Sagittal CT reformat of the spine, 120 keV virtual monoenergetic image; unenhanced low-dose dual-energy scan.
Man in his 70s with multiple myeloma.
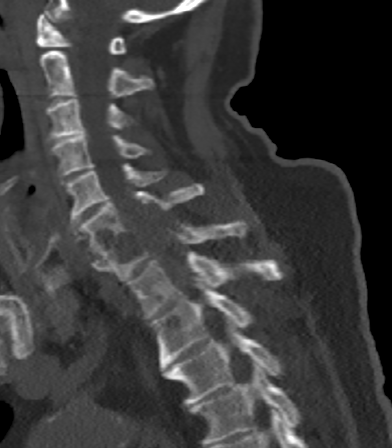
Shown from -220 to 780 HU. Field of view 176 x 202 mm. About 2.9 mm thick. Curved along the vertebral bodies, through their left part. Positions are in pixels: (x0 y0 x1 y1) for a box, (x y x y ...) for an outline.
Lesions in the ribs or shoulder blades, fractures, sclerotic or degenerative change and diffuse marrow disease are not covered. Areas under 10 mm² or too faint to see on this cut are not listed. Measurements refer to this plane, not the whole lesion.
Levels shown: C1 to T5.
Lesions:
- Focal lytic lesion, 5 x 2 mm, at (105 217 115 222).
- Focal lytic lesion, 23 x 14 mm, at (96 229 142 263).
- Focal lytic lesion, 7 x 6 mm, at (166 316 180 329).
- Focal lytic lesion, 6 x 2 mm, at (246 420 258 425).